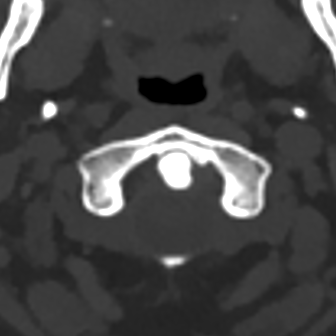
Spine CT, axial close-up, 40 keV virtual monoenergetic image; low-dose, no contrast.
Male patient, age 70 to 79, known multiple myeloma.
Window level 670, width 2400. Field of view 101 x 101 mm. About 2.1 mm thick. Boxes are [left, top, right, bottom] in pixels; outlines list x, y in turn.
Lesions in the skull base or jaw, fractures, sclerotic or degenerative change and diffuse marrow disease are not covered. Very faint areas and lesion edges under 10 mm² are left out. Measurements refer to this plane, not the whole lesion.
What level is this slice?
Levels in the slice: C1 and C2.
The vertebra's cross-section is at [77, 124, 271, 267].
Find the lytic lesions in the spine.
No lytic lesion is recorded on this cut.